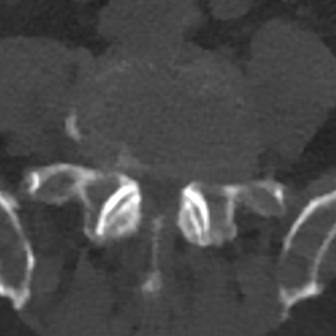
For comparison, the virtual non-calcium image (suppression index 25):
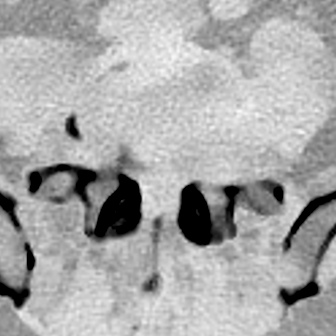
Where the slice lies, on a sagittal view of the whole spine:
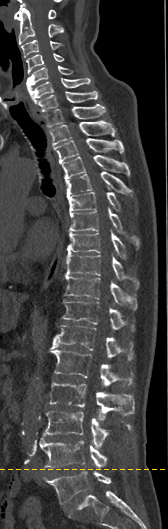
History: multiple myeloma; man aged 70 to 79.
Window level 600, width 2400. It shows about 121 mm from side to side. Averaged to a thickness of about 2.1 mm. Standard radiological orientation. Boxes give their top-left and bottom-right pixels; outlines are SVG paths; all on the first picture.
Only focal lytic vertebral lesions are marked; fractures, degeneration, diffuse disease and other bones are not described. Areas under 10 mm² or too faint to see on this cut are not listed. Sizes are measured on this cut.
First image: transverse CT image centered on the spine, monoenergetic 40 keV image; unenhanced low-dose dual-energy scan.
The slice cuts parts of L4 and L5.
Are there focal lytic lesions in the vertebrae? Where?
No lytic lesion was outlined on this cut.